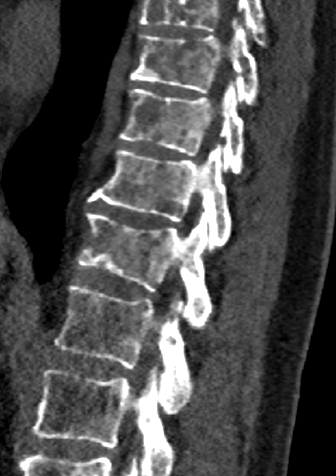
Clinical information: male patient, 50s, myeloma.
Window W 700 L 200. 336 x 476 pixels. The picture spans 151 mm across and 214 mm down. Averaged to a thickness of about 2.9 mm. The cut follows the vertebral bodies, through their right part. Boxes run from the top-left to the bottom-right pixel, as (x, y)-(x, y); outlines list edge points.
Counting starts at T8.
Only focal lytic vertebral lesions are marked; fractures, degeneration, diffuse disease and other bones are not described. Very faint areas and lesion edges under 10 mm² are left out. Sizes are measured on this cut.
Sagittal reconstruction of a spine CT, conventional reconstruction; low-dose, no contrast.
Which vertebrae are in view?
The image shows T8 to L3.
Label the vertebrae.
T8: (142, 0)-(265, 44)
T9: (131, 30)-(256, 104)
T10: (120, 88)-(243, 172)
T11: (88, 148)-(232, 249)
T12: (77, 214)-(210, 327)
L1: (55, 287)-(191, 413)
L2: (33, 370)-(171, 475)
L3: (20, 455)-(136, 475)
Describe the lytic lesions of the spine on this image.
Focal lytic lesion, partly visible, seen as 2 separate areas, (168, 0)-(195, 24) and (147, 0)-(163, 21).
Focal lytic lesion, 27 mm, outline (158, 41) (162, 41) (167, 53) (173, 53) (174, 47) (182, 46) (184, 44) (201, 44) (195, 49) (187, 50) (184, 53) (184, 56) (177, 62) (184, 69) (182, 71) (181, 80) (185, 82) (183, 83) (175, 77) (176, 72) (166, 63) (170, 62) (172, 59) (166, 55) (159, 57) (156, 61) (156, 63) (160, 65) (160, 68) (167, 73) (166, 79) (157, 71) (146, 66) (147, 57) (151, 53) (157, 51) (158, 48) (156, 45) (158, 44).
Focal lytic lesion, 20 mm, at (134, 97)-(164, 135).
Focal lytic lesion, 12 mm, at (114, 179)-(141, 199).
Focal lytic lesion, 12 mm, at (157, 200)-(182, 213).
Focal lytic lesion, 15 mm, outline (97, 221) (105, 221) (114, 226) (113, 230) (115, 232) (114, 236) (107, 237) (100, 244) (96, 245) (101, 252) (94, 252) (93, 247) (88, 243) (91, 237) (97, 236) (100, 229) (97, 226).
Focal lytic lesion, 24 mm, outline (162, 231) (166, 231) (167, 233) (158, 242) (158, 245) (153, 246) (150, 249) (147, 257) (149, 264) (144, 276) (140, 276) (140, 262) (143, 256) (140, 249) (144, 248) (147, 242) (138, 239) (138, 237) (144, 232) (149, 232) (152, 238) (157, 238) (161, 236).
Focal lytic lesion, 28 mm, outline (68, 387) (77, 387) (77, 394) (79, 396) (86, 396) (88, 398) (104, 396) (106, 403) (104, 410) (97, 408) (95, 410) (69, 411) (71, 419) (69, 425) (60, 431) (56, 431) (51, 426) (59, 412) (56, 408) (64, 401) (64, 390).